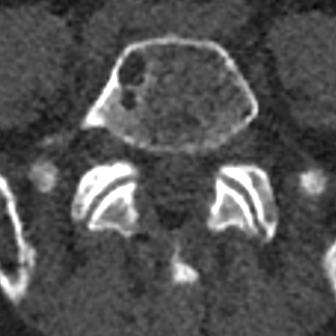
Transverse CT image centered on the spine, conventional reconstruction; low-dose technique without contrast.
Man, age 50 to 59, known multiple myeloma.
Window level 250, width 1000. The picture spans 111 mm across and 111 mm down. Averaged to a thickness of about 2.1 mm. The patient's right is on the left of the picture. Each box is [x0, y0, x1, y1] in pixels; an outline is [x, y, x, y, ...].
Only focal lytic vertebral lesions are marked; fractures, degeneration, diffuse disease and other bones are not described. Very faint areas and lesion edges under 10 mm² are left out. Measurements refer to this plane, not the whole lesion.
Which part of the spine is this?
Lumbar spine.
The slice passes through L5.
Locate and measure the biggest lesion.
Focal lytic lesion, 11 x 8 mm, at [119, 53, 144, 85].
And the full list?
Focal lytic lesion, 11 x 8 mm, at [119, 53, 144, 85].
Focal lytic lesion, 6 x 4 mm, at [122, 92, 135, 108].